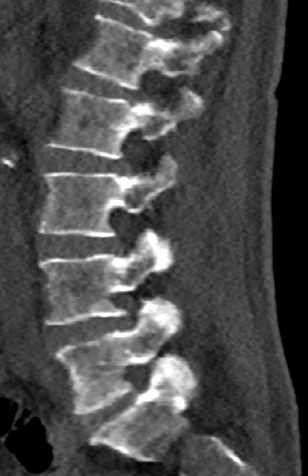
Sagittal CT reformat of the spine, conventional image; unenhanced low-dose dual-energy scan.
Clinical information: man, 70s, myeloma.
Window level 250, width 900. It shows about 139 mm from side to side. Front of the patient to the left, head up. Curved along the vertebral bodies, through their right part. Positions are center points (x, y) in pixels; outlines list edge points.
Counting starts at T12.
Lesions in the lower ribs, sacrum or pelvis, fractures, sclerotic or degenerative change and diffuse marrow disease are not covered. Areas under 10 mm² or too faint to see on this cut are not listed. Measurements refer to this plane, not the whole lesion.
Levels shown: T12 to L5.
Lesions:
0.9 x 0.6 cm focal osteolytic lesion, at center (155, 124). Focal osteolytic lesion, 0.7 x 0.6 cm, at center (82, 202). Focal osteolytic lesion, 1.4 x 0.9 cm, outline (80, 269) (83, 269) (87, 274) (86, 277) (90, 282) (78, 295) (74, 294) (69, 287) (65, 289) (60, 287) (61, 282) (79, 278) (82, 275). Focal osteolytic lesion, 0.8 x 0.4 cm, at center (81, 352).
Total: four focal osteolytic lesions. Largest: 1.4 x 0.9 cm.